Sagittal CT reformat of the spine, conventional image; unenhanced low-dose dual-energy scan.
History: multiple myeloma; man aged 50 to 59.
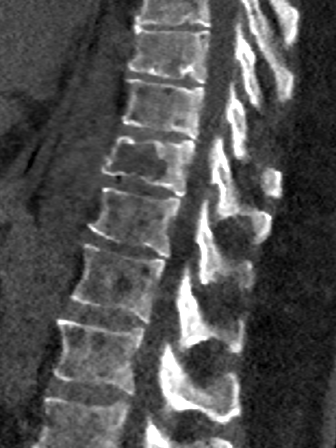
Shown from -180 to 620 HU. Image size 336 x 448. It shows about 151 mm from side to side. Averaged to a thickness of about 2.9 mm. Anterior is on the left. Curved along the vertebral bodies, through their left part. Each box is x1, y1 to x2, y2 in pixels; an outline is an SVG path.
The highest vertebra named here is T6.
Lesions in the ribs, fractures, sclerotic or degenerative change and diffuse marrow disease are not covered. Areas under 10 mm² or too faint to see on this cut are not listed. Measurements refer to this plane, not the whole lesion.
Vertebrae in view: T6 to L2.
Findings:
| Label | Size on this cut | Position |
|---|---|---|
| focal osteolytic lesion | partly shown | x1=183 y1=0 x2=197 y2=7 |
| focal osteolytic lesion | 25 x 15 mm | outline M121 144L132 146L151 144L155 150V155L166 163L165 173L160 178H154L146 174L138 175L133 172L113 170V163L117 160V149Z |
| focal osteolytic lesion | 13 x 6 mm | x1=105 y1=197 x2=120 y2=226 |
| focal osteolytic lesion | 8 x 7 mm | x1=117 y1=276 x2=131 y2=294 |
| focal osteolytic lesion | 4 x 3 mm | x1=141 y1=267 x2=149 y2=274 |
| focal osteolytic lesion | 9 x 8 mm | x1=66 y1=328 x2=84 y2=347 |
| focal osteolytic lesion | 8 x 6 mm | x1=92 y1=332 x2=105 y2=348 |